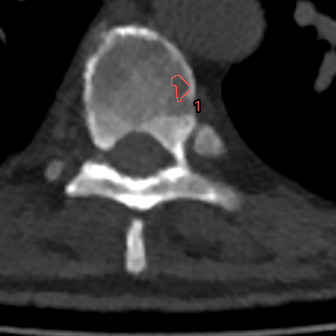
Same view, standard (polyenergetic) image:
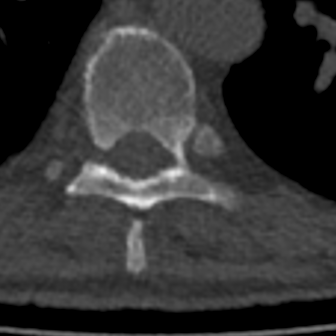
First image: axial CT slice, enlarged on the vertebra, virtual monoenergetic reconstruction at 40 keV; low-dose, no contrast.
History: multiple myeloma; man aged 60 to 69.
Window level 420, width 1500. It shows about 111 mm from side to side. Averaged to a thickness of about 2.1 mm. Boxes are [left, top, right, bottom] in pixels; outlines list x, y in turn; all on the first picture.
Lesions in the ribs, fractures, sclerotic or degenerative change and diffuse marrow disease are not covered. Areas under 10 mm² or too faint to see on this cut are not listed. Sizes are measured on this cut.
Thoracic spine.
The slice cuts parts of T7 and T8.
The vertebra's cross-section is at [68, 26, 239, 208].
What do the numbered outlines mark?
1. Focal osteolytic lesion, 8 x 5 mm, at [172, 76, 188, 100].